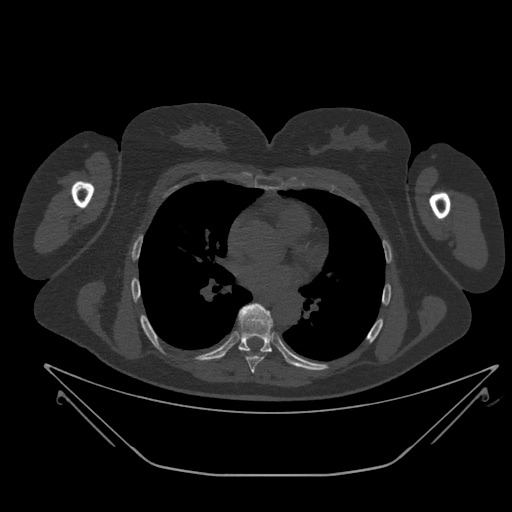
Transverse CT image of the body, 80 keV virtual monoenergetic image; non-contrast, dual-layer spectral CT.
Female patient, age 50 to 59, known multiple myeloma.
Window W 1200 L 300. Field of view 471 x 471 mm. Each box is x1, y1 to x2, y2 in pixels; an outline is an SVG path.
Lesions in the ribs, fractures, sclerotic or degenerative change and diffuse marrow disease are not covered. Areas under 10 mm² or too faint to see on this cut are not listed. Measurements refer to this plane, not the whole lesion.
The slice lies in the thoracic spine.
Spine lesions on this image:
No lytic lesion was outlined on this cut.